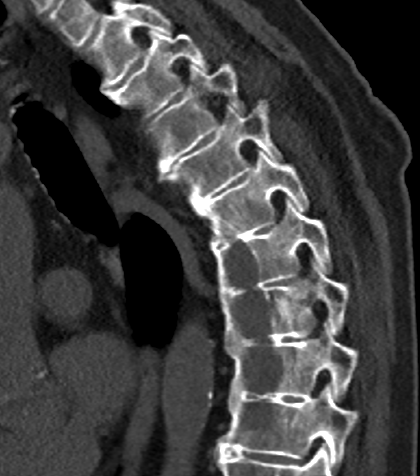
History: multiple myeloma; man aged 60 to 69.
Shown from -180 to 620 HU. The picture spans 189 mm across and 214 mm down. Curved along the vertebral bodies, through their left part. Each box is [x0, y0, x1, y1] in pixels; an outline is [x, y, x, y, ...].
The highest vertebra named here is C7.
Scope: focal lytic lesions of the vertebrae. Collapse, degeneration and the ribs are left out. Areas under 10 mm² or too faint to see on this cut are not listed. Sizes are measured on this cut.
Spine CT, sagittal reformat, standard (polyenergetic) image; non-contrast, dual-layer spectral CT.
Levels shown: C7 to T11.
Recorded lesions:
11 x 7 mm focal osteolytic lesion, at [170, 124, 193, 142].
6 x 4 mm focal osteolytic lesion, at [215, 76, 226, 84].
8 x 6 mm focal osteolytic lesion, at [246, 118, 260, 131].
8 x 5 mm focal osteolytic lesion, at [304, 224, 319, 235].
45 x 21 mm focal osteolytic lesion, outline [236, 241, 245, 244, 254, 257, 258, 266, 256, 289, 262, 292, 266, 301, 273, 302, 276, 309, 275, 316, 269, 320, 267, 336, 246, 337, 240, 325, 231, 321, 231, 307, 244, 293, 243, 289, 231, 285, 225, 267, 227, 251].
8 x 3 mm focal osteolytic lesion, at [329, 287, 341, 299].
23 x 18 mm focal osteolytic lesion, outline [254, 346, 270, 347, 271, 353, 279, 355, 282, 360, 281, 380, 273, 391, 258, 394, 247, 389, 242, 381, 242, 361, 248, 356, 249, 347].
16 x 12 mm focal osteolytic lesion, at [242, 402, 273, 428].
Partly shown focal osteolytic lesion, at [240, 465, 258, 475].